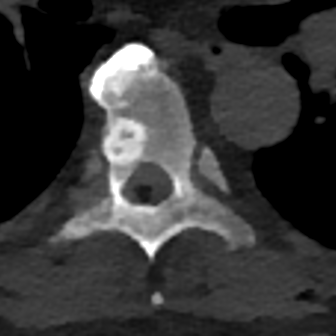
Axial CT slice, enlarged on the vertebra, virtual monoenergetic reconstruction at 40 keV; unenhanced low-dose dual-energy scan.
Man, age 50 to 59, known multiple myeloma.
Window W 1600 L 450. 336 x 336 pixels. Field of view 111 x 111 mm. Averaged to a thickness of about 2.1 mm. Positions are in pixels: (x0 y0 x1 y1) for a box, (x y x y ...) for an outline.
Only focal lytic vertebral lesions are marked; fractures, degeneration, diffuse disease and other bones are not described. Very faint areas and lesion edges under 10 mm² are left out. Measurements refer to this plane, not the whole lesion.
Thoracic spine.
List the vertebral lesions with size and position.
No lytic lesion is recorded on this cut.